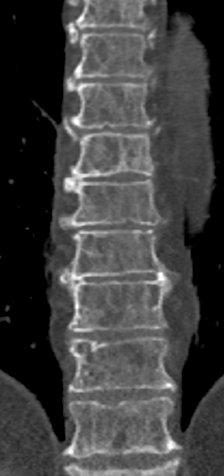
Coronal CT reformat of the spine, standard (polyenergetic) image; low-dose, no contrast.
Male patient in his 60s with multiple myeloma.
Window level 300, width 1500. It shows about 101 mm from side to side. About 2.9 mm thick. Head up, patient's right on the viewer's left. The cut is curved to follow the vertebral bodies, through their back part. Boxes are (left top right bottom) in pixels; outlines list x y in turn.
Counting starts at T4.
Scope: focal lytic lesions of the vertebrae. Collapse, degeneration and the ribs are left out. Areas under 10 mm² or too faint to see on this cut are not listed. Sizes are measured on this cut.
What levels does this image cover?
Vertebrae in view: T4 to L1.
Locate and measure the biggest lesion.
14 x 11 mm lytic lesion, in 2 parts (size of the first), outline (87 186 94 189 104 200 108 199 106 191 110 188 116 189 116 195 107 207 103 211 100 211 100 207 85 192) and (143 192 146 207).
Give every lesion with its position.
- 8 x 6 mm lytic lesion, at (103 9 120 21).
- 8 x 5 mm lytic lesion, at (87 53 99 69).
- 8 x 3 mm lytic lesion, at (111 88 120 102).
- 11 x 6 mm lytic lesion, at (106 141 121 163).
- 14 x 11 mm lytic lesion, in 2 parts (size of the first), outline (87 186 94 189 104 200 108 199 106 191 110 188 116 189 116 195 107 207 103 211 100 211 100 207 85 192) and (143 192 146 207).
- 7 x 4 mm lytic lesion, at (139 234 149 248).
- 9 x 3 mm lytic lesion, at (150 284 157 304).
- 7 x 5 mm lytic lesion, at (132 352 144 366).
- 8 x 5 mm lytic lesion, at (113 432 126 447).
- 10 x 6 mm lytic lesion, at (150 420 164 440).